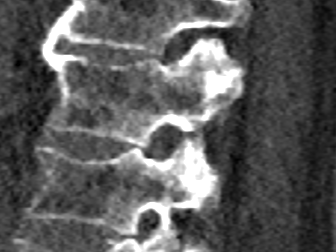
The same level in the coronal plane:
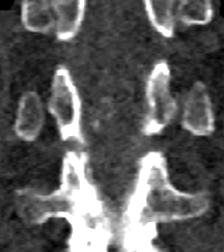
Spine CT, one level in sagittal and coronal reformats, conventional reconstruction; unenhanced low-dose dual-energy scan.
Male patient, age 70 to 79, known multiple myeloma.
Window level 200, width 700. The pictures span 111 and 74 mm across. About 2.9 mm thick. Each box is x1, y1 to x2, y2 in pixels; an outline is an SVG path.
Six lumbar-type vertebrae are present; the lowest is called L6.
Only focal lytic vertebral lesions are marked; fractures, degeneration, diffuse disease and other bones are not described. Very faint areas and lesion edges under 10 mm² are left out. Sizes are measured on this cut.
The pictures show the thoracic and lumbar spine.
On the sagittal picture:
Osteolytic lesion, partly visible, outline M120 0H155L157 6L154 14L146 16L137 11L124 10L119 5Z; mean about 0 HU.
Osteolytic lesion, 8 x 5 mm, at x1=168 y1=92 x2=191 y2=109.
Osteolytic lesion, 5 x 3 mm, at x1=39 y1=197 x2=48 y2=209.
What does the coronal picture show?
Osteolytic lesion, 6 x 4 mm, at x1=57 y1=103 x2=71 y2=118.
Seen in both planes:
The lesion at x1=168 y1=92 x2=191 y2=109 (sagittal) is the one at x1=57 y1=103 x2=71 y2=118 (coronal): 8 mm front to back, 5 mm side to side, 6 mm tall.